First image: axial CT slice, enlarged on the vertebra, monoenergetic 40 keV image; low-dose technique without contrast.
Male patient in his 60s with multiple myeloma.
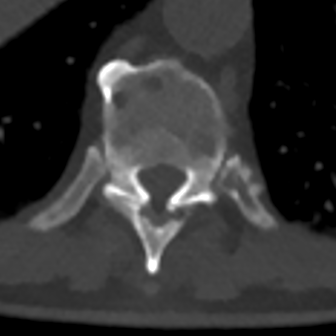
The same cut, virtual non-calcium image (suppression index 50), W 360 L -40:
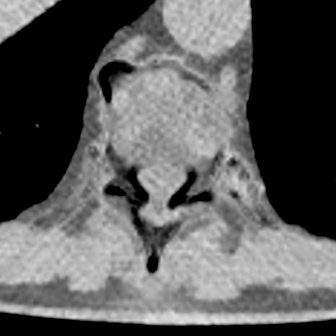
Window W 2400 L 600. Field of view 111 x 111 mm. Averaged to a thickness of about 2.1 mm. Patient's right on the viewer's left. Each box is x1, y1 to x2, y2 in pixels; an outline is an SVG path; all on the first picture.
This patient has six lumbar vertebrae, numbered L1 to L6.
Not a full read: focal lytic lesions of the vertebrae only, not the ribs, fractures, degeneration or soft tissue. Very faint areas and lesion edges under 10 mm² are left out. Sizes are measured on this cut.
Thoracic spine.
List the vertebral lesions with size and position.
6 x 5 mm focal osteolytic lesion, at x1=114 y1=91 x2=128 y2=108. Focal osteolytic lesion, 7 x 4 mm, at x1=141 y1=77 x2=162 y2=90.
In all, two focal osteolytic lesions on this image.